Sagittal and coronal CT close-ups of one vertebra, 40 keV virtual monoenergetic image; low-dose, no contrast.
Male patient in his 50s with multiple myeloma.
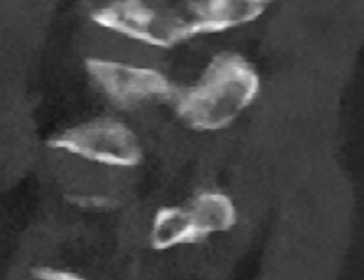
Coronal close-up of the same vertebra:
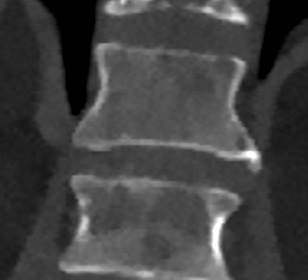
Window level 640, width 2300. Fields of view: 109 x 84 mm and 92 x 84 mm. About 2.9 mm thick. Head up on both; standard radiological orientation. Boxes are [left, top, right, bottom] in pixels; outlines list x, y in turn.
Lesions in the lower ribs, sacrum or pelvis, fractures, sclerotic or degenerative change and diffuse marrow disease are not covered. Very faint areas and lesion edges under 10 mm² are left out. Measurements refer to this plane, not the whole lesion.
Thoracic and lumbar spine.
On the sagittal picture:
- Partly shown focal osteolytic lesion, outline [141, 0, 187, 0, 186, 11, 192, 18, 189, 21, 175, 18, 168, 22, 165, 26, 166, 36, 160, 37, 148, 31, 148, 25, 157, 19, 157, 12, 153, 8, 144, 7].
- 8 by 4 mm focal osteolytic lesion, at [95, 139, 118, 153].
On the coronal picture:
Partly shown focal osteolytic lesion, at [165, 0, 206, 10].
16 by 7 mm focal osteolytic lesion, at [89, 201, 141, 224].
6 by 4 mm focal osteolytic lesion, at [114, 184, 130, 198].